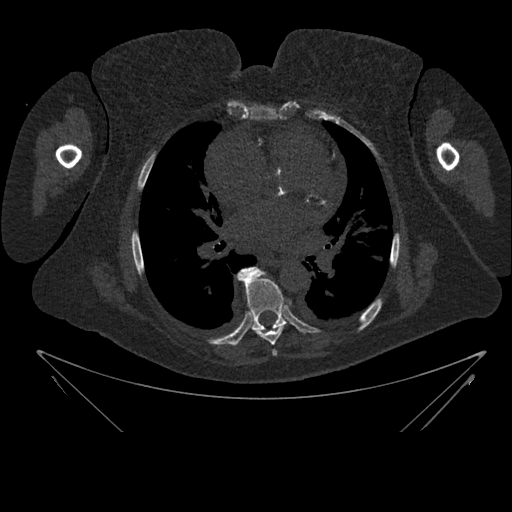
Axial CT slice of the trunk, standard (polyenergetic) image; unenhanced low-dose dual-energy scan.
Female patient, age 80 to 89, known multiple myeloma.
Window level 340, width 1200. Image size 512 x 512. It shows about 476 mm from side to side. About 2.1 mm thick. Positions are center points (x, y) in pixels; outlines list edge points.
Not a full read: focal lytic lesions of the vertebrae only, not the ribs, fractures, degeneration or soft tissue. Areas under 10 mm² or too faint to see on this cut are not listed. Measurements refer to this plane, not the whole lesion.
Thoracic spine.
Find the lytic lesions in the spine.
No lytic lesion was outlined on this cut.